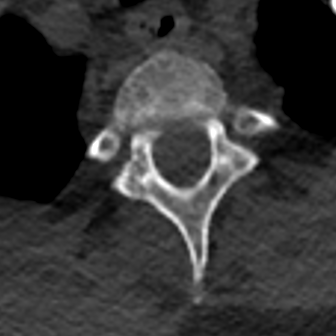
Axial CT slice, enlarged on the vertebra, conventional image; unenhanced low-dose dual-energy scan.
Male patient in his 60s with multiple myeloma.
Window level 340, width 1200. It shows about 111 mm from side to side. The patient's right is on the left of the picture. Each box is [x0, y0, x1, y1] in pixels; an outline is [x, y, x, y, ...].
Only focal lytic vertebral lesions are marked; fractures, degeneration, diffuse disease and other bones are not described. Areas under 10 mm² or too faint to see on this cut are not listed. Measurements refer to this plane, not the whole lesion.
Thoracic spine.
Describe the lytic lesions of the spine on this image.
No lytic lesion was outlined on this cut.